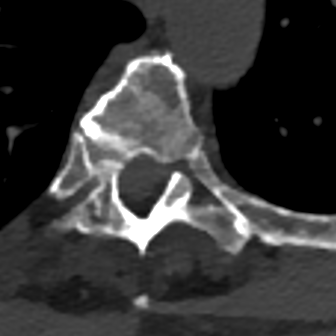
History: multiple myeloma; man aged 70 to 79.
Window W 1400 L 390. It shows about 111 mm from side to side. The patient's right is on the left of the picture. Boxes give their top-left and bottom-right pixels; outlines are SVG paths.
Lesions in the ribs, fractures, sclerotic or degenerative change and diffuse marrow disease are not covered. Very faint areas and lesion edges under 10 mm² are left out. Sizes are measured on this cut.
Transverse CT image centered on the spine, 40 keV virtual monoenergetic image; low-dose technique without contrast.
The slice lies in the thoracic spine.
Levels in the slice: T4 and T5.
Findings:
Lytic lesion, 12 by 7 mm, at x1=151 y1=80 x2=180 y2=108.
Total: one lytic lesion.